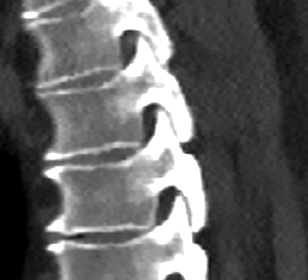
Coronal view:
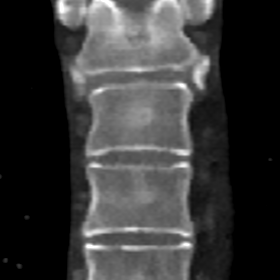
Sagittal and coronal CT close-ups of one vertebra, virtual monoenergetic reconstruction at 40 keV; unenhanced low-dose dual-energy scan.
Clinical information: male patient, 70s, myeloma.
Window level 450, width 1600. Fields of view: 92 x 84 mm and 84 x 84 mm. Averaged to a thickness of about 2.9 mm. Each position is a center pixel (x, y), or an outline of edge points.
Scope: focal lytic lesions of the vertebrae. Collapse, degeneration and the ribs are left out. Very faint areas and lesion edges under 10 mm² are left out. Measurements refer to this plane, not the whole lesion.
The pictures show the thoracic spine.
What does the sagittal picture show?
No lytic lesion was outlined on this cut.
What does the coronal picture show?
No lytic lesion was outlined on this cut.